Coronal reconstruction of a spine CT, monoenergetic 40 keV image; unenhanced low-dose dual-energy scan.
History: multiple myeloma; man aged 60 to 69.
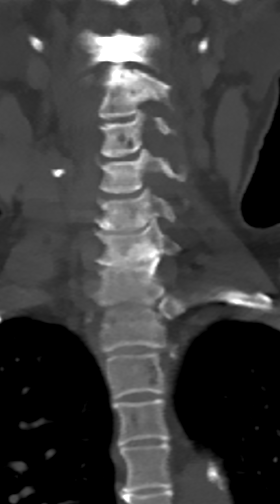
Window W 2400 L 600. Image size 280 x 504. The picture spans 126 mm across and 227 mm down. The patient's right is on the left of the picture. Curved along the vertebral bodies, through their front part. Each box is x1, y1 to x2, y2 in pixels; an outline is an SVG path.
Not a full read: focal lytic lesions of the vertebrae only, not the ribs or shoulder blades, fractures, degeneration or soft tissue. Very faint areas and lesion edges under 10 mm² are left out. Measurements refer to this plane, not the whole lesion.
The image shows C1 to T5.
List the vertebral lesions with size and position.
No lytic lesion is recorded on this cut.